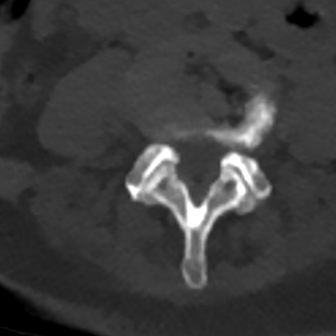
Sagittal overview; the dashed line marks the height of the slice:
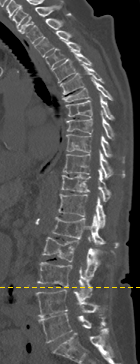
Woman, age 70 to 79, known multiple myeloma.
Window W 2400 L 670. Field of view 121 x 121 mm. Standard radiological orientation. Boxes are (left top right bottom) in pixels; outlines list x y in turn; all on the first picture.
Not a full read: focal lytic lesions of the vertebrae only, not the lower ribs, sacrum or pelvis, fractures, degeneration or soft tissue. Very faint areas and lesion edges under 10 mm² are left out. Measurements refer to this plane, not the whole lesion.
Top picture: axial CT of the spine, zoomed in, 40 keV virtual monoenergetic image; non-contrast, dual-layer spectral CT.
Levels in the slice: L3 and L4.
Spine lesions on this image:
No lytic lesion is recorded on this cut.